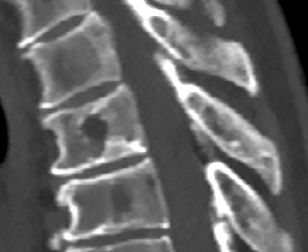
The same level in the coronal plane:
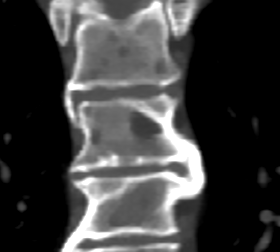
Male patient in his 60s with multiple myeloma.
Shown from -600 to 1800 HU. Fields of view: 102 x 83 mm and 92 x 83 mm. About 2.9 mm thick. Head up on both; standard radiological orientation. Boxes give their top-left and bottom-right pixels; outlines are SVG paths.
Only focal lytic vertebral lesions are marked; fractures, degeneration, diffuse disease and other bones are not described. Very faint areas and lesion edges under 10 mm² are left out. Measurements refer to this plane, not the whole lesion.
Two enlarged CT reformats of a vertebra, sagittal then coronal, monoenergetic 40 keV image; low-dose technique without contrast.
Region: thoracic spine.
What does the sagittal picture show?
- 10 mm focal osteolytic lesion, at x1=81 y1=114 x2=106 y2=144.
- 9 mm focal osteolytic lesion, at x1=111 y1=185 x2=130 y2=212.
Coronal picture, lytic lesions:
5 mm focal osteolytic lesion, at x1=91 y1=130 x2=99 y2=144.
12 mm focal osteolytic lesion, at x1=130 y1=112 x2=159 y2=142.
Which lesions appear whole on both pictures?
Sagittal x1=81 y1=114 x2=106 y2=144 matches coronal x1=130 y1=112 x2=159 y2=142; AP 8 mm, transverse 10 mm, craniocaudal 10 mm.